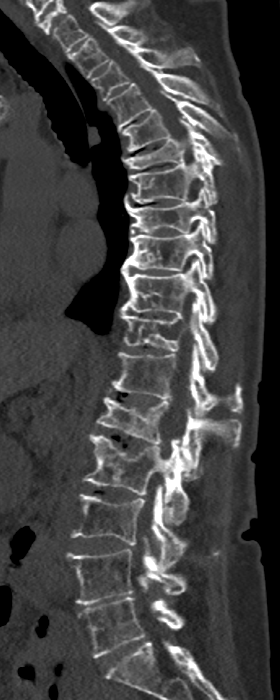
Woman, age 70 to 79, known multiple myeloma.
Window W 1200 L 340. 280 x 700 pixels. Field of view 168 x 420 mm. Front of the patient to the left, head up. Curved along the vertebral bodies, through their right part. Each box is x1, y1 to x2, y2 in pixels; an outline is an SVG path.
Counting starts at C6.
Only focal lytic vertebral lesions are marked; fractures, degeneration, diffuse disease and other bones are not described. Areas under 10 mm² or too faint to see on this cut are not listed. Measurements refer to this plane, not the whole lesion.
Spine CT, sagittal reformat, standard (polyenergetic) image; non-contrast, dual-layer spectral CT.
Vertebrae in view: C6 to L5.
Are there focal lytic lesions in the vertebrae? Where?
[{"label": "osteolytic lesion", "size": "partly visible", "location": "x1=33 y1=0 x2=41 y2=8"},
{"label": "osteolytic lesion", "size": "10 by 4 mm", "location": "x1=68 y1=21 x2=78 y2=34"},
{"label": "osteolytic lesion", "size": "8 by 6 mm", "location": "x1=82 y1=58 x2=95 y2=69"},
{"label": "osteolytic lesion", "size": "14 by 8 mm", "location": "x1=101 y1=74 x2=118 y2=93"},
{"label": "osteolytic lesion", "size": "9 by 3 mm", "location": "x1=122 y1=97 x2=129 y2=111"},
{"label": "osteolytic lesion", "size": "11 by 8 mm", "location": "x1=137 y1=126 x2=151 y2=143"},
{"label": "osteolytic lesion", "size": "14 by 9 mm", "location": "x1=155 y1=174 x2=175 y2=190"},
{"label": "osteolytic lesion", "size": "14 by 8 mm", "location": "x1=158 y1=210 x2=178 y2=223"},
{"label": "osteolytic lesion", "size": "19 by 11 mm", "location": "seen as 2 separate areas, of which the first was measured, x1=157 y1=241 x2=179 y2=265 and x1=150 y1=247 x2=156 y2=253"},
{"label": "osteolytic lesion", "size": "23 by 15 mm", "location": "seen as 2 separate areas, of which the first was measured, outline M141 280H144L146 281L148 285L151 288L156 281H162L163 283H165L167 281H170L172 283V288L173 289L170 292V294L169 295V299L170 301L167 305V307H165L162 303V301L164 297L163 296V288L164 287L162 286L160 288H159L157 290V291L154 287L152 288H149L146 290V293H144L139 289V285H141L142 284Z and x1=139 y1=295 x2=159 y2=309"},
{"label": "osteolytic lesion", "size": "13 by 5 mm", "location": "seen as 2 separate areas, of which the first was measured, x1=129 y1=322 x2=139 y2=342 and x1=142 y1=325 x2=149 y2=336"},
{"label": "osteolytic lesion", "size": "16 by 8 mm", "location": "seen as 2 separate areas, of which the first was measured, x1=131 y1=360 x2=144 y2=386 and x1=150 y1=365 x2=155 y2=373"},
{"label": "osteolytic lesion", "size": "8 by 4 mm", "location": "x1=144 y1=379 x2=154 y2=387"},
{"label": "osteolytic lesion", "size": "8 by 6 mm", "location": "x1=119 y1=411 x2=129 y2=421"},
{"label": "osteolytic lesion", "size": "21 by 14 mm", "location": "seen as 2 separate areas, of which the first was measured, outline M143 456H146L152 461V467L140 478L139 483L136 486L132 481L129 482L126 476L121 477V475L126 471L124 469L126 465L138 462Z and x1=103 y1=467 x2=113 y2=482"},
{"label": "osteolytic lesion", "size": "20 by 15 mm", "location": "seen as 2 separate areas, of which the first was measured, x1=82 y1=502 x2=110 y2=534 and x1=116 y1=527 x2=123 y2=534"},
{"label": "osteolytic lesion", "size": "18 by 13 mm", "location": "seen as 3 separate areas, of which the first was measured, x1=82 y1=559 x2=103 y2=587, x1=111 y1=560 x2=128 y2=582 and x1=108 y1=584 x2=115 y2=590"},
{"label": "osteolytic lesion", "size": "22 by 9 mm", "location": "outline M94 612L98 614V620L103 624V626L100 629L102 631L106 630V636L108 641L107 646L98 645L96 633L100 629L93 624L89 619H86L90 614Z"},
{"label": "osteolytic lesion", "size": "9 by 4 mm", "location": "x1=108 y1=608 x2=114 y2=621"},
{"label": "osteolytic lesion", "size": "7 by 4 mm", "location": "x1=122 y1=603 x2=128 y2=612"}]